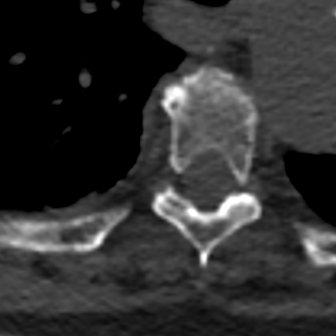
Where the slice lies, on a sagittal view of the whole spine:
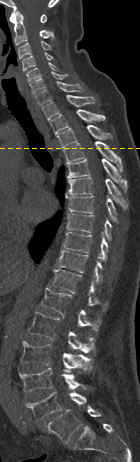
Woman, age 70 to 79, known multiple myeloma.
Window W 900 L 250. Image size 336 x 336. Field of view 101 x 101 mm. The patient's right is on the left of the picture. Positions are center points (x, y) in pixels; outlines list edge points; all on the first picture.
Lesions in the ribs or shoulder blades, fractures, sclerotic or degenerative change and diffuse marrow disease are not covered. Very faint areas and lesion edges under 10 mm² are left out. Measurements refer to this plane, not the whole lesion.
Top picture: axial CT of the spine, zoomed in, conventional image; non-contrast, dual-layer spectral CT.
The slice passes through T4.
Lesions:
- Osteolytic lesion, 5 mm, at center (184, 137).